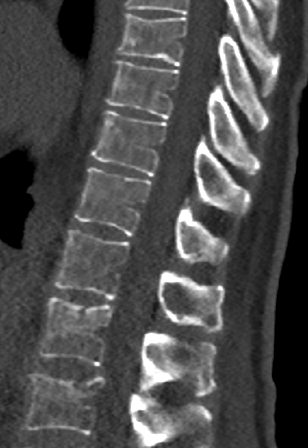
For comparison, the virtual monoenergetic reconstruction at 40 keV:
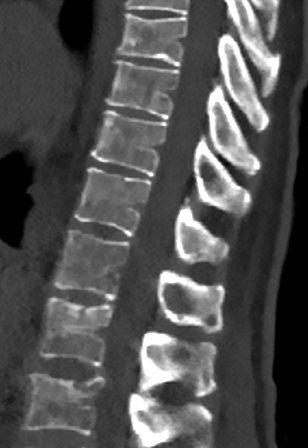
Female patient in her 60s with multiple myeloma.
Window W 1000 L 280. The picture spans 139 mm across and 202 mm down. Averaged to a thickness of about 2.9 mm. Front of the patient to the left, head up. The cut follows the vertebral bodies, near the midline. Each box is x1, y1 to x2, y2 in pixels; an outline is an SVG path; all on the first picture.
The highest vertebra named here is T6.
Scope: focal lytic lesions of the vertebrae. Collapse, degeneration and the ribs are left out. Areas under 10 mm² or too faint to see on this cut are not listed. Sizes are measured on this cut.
Top picture: sagittal CT reformat of the spine, conventional image; low-dose technique without contrast.
The image shows T6 to L2.
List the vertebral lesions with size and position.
Focal osteolytic lesion, 8 mm, at x1=201 y1=163 x2=215 y2=181; attenuation near 40 HU. 13 mm focal osteolytic lesion, at x1=166 y1=287 x2=189 y2=310; attenuation near 40 HU. Focal osteolytic lesion, 5 mm, at x1=47 y1=402 x2=58 y2=411.
In all, three focal osteolytic lesions on this image. The largest measures 13 mm.